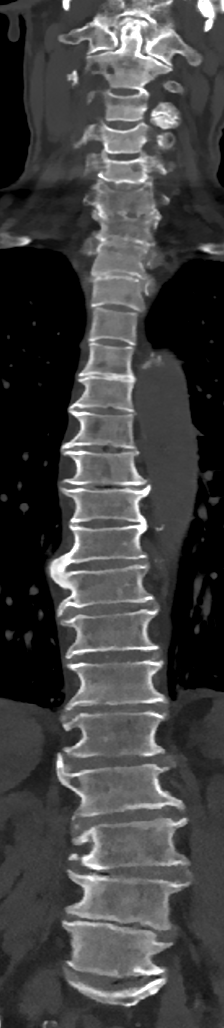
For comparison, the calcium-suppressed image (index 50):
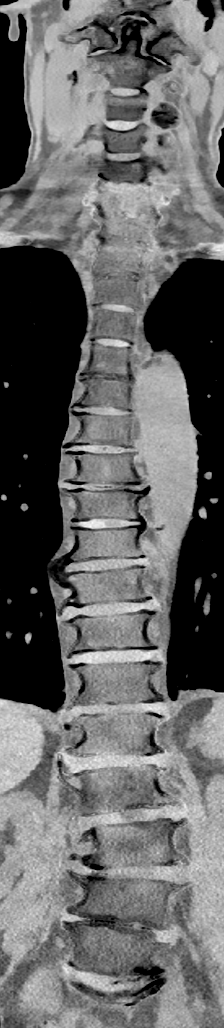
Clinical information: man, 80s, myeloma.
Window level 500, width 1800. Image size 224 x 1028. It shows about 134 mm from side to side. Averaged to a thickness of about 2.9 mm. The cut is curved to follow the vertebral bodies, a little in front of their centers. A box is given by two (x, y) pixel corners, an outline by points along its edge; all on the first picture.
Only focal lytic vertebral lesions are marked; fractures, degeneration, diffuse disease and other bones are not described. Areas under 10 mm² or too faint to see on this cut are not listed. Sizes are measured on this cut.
First image: coronal CT reformat of the spine, 40 keV virtual monoenergetic image; low-dose technique without contrast.
Levels shown: C1 to L5.
Spine lesions on this image:
[{"label": "osteolytic lesion", "size": "6 by 5 mm", "location": "(90, 62)-(99, 70)"},
{"label": "osteolytic lesion", "size": "7 by 5 mm", "location": "(106, 65)-(113, 74)"},
{"label": "osteolytic lesion", "size": "6 by 4 mm", "location": "(132, 165)-(141, 171)"},
{"label": "osteolytic lesion", "size": "6 by 3 mm", "location": "(97, 362)-(105, 367)"},
{"label": "osteolytic lesion", "size": "8 by 6 mm", "location": "(89, 422)-(99, 432)"},
{"label": "osteolytic lesion", "size": "7 by 6 mm", "location": "(70, 777)-(79, 787)"}]